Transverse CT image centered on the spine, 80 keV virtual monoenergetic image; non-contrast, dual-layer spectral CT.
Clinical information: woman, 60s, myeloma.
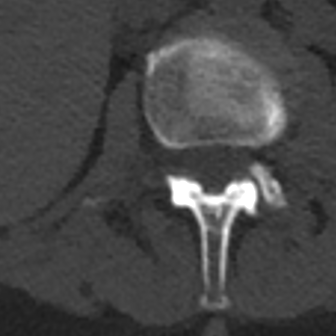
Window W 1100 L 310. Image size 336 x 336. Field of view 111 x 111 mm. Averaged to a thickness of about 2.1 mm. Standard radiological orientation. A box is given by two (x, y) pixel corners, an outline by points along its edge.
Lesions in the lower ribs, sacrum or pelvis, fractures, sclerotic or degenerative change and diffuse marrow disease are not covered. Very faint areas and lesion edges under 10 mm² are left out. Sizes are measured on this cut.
Lumbar spine.
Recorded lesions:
No lytic lesion was outlined on this cut.